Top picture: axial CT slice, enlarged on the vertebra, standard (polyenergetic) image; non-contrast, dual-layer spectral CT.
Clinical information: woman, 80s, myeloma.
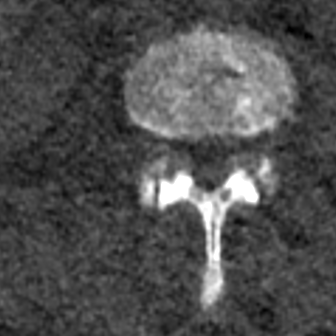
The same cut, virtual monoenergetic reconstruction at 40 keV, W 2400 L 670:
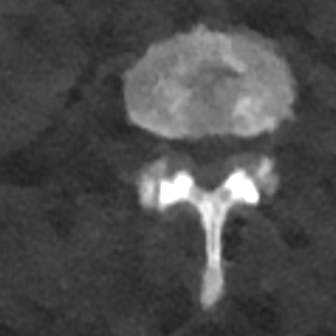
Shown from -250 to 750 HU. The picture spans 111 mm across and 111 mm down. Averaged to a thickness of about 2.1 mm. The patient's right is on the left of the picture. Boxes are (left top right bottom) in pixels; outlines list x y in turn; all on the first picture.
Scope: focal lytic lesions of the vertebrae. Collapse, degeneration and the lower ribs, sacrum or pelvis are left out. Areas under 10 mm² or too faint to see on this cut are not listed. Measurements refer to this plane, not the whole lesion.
The slice lies in the lumbar spine.
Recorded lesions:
No lytic lesion is recorded on this cut.